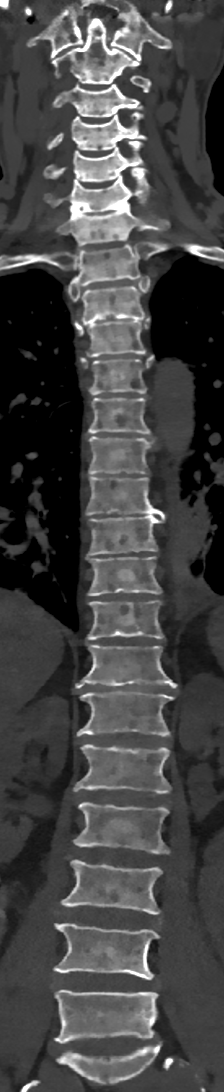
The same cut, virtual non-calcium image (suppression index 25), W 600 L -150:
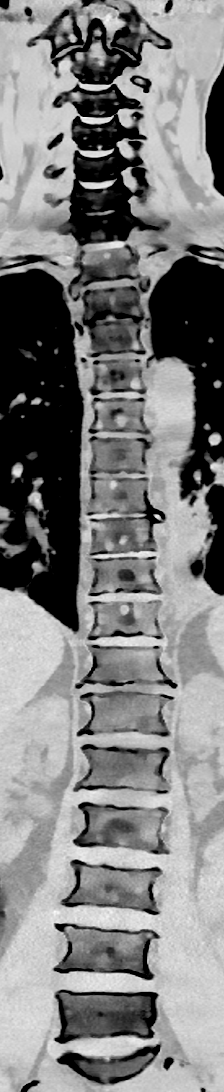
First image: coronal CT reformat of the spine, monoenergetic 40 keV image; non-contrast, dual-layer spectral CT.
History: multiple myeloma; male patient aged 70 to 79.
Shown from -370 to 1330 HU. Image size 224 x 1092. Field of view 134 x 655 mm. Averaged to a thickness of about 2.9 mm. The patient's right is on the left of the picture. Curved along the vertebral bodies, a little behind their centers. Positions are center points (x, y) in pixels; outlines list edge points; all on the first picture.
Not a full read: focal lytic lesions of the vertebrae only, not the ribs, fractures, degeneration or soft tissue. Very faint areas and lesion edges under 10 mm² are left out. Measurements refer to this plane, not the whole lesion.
Levels shown: C1 to L5.
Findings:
| Finding | Size | Location |
|---|---|---|
| focal lytic lesion | 12 mm | center (96, 51) |
| focal lytic lesion | 6 mm | center (76, 96) |
| focal lytic lesion | 4 mm | center (111, 299) |
| focal lytic lesion | 7 mm | in 2 parts (size of the first), center (131, 332) and center (135, 344) |
| focal lytic lesion | 5 mm | center (103, 368) |
| focal lytic lesion | 6 mm | center (134, 383) |
| focal lytic lesion | 8 mm | center (120, 421) |
| focal lytic lesion | 5 mm | center (113, 484) |
| focal lytic lesion | 5 mm | center (109, 546) |
| focal lytic lesion | 6 mm | center (110, 586) |
| focal lytic lesion | 7 mm | center (145, 575) |
| focal lytic lesion | 5 mm | center (97, 630) |
| focal lytic lesion | 6 mm | center (123, 609) |
| focal lytic lesion | 6 mm | center (137, 612) |
| focal lytic lesion | 9 mm | center (153, 759) |